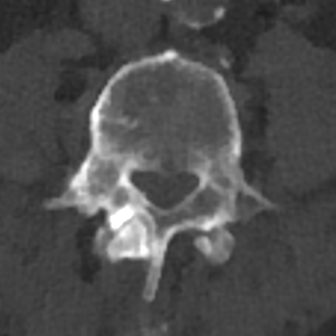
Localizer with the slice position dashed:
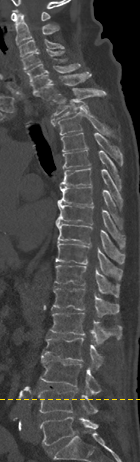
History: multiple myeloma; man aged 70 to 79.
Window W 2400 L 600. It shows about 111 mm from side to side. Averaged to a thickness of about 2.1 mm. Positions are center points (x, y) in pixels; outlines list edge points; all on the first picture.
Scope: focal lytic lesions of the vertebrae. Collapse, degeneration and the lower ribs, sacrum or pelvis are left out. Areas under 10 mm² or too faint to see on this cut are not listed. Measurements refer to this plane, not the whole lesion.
First image: axial CT of the spine, zoomed in, virtual monoenergetic reconstruction at 40 keV; low-dose, no contrast.
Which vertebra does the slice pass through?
The slice cuts parts of L3 and L4.
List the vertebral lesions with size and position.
No lytic lesion was outlined on this cut.